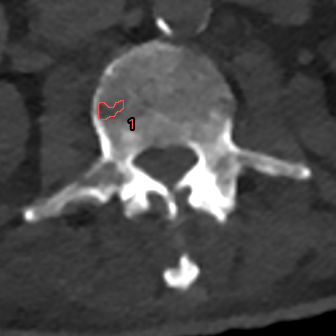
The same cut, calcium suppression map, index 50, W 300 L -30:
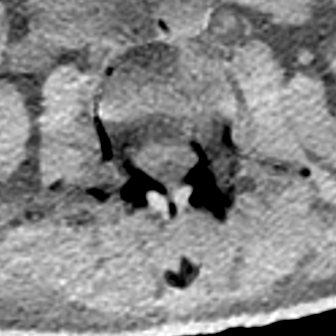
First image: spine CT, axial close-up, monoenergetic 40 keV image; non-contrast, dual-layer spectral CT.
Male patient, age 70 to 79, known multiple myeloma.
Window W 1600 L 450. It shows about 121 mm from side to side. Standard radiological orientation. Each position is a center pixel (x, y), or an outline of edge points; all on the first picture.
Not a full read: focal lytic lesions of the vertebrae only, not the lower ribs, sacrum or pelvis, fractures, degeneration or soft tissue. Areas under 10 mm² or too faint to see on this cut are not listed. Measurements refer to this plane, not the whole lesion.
The slice lies in the lumbar spine.
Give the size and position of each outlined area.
1. 10 x 6 mm lytic lesion, at center (110, 109).